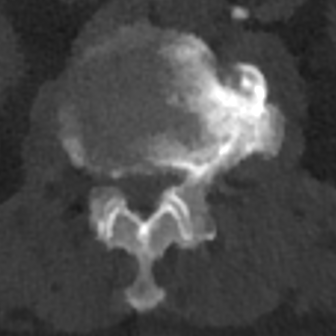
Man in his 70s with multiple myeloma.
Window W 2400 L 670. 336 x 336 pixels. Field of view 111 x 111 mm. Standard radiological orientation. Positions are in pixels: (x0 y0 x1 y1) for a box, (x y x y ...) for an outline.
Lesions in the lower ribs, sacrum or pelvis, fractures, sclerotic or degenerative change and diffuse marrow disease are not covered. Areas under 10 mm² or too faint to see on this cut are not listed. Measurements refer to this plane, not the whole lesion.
Transverse CT image centered on the spine, virtual monoenergetic reconstruction at 40 keV; low-dose, no contrast.
Region: lumbar spine.
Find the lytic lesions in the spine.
No lytic lesion is recorded on this cut.